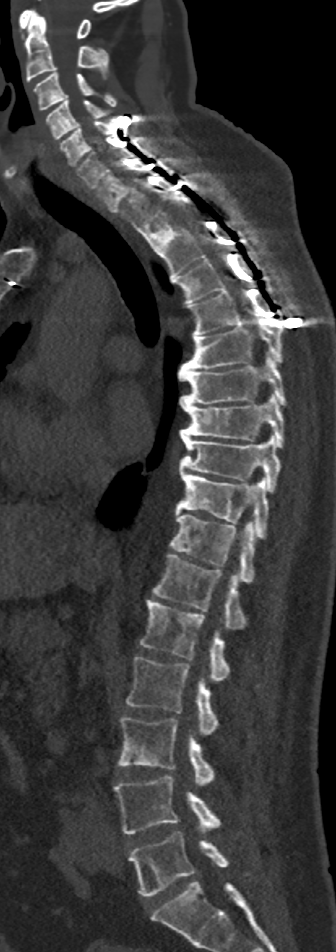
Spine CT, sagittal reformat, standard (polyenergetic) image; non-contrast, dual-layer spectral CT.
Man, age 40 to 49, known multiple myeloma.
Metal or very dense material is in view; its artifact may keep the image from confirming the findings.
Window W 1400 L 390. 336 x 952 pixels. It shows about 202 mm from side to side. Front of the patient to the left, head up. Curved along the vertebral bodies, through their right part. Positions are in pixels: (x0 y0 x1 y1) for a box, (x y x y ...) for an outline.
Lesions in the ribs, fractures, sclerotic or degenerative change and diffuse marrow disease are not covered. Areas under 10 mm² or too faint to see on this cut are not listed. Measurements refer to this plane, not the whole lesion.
Vertebrae in view: C1 to L5.
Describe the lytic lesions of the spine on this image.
- Osteolytic lesion, 5 by 3 mm, at (31 53 36 60).
- Osteolytic lesion, 9 by 7 mm, at (231 492 242 506).
- Osteolytic lesion, 7 by 5 mm, at (191 527 199 536).
- Osteolytic lesion, 5 by 3 mm, at (201 546 208 551).
- Osteolytic lesion, 14 by 8 mm, at (192 579 207 600).
- Osteolytic lesion, 13 by 9 mm, at (165 616 181 637).
- Osteolytic lesion, 18 by 7 mm, at (141 862 156 888).